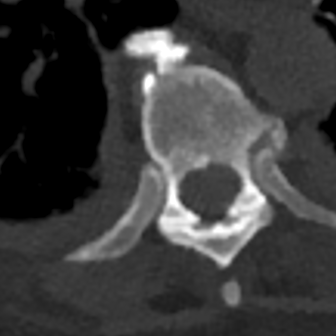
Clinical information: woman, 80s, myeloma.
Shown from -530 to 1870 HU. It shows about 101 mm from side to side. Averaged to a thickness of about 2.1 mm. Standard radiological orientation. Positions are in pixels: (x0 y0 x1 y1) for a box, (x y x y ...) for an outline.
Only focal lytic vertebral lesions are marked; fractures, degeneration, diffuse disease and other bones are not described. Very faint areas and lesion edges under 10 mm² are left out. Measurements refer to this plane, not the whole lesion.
Transverse CT image centered on the spine, 40 keV virtual monoenergetic image; non-contrast, dual-layer spectral CT.
The slice lies in the thoracic spine.
Lesions:
No focal lytic lesion is marked on this image.